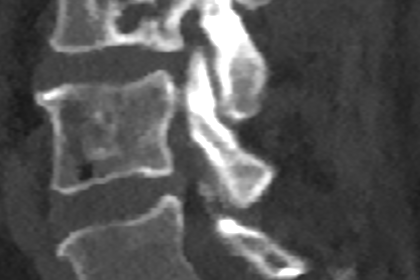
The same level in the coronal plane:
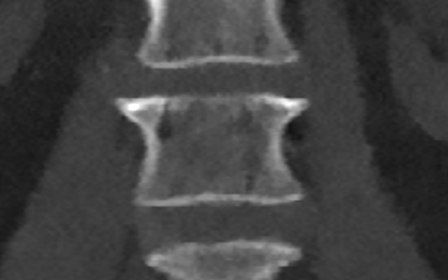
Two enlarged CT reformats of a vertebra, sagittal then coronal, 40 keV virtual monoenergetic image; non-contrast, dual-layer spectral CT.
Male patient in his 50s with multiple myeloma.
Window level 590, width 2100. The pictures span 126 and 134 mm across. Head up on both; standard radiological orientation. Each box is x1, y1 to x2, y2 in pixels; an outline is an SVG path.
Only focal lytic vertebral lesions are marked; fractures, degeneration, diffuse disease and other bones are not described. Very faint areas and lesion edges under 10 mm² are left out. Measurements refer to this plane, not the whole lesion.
The pictures show the lumbar spine.
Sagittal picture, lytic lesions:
[{"label": "focal osteolytic lesion", "size": "partly shown", "location": "outline M154 0L170 1L160 11V15L145 17L130 32L123 33L118 22L125 5L151 4Z"},
{"label": "focal osteolytic lesion", "size": "25 by 7 mm", "location": "outline M65 100L79 101L83 108L82 116L85 120L79 130L82 153L85 160L91 163V176L83 181L79 179V163L70 152L66 125L60 114Z"}]
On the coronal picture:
[{"label": "focal osteolytic lesion", "size": "8 by 5 mm", "location": "x1=158 y1=113 x2=175 y2=139"},
{"label": "focal osteolytic lesion", "size": "19 by 8 mm", "location": "outline M243 108L251 113L264 135L258 145L261 166L254 171H250L243 161V151L246 147L243 142L248 137L243 133H237L233 126Z"}]
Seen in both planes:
Sagittal x1=60 y1=100 x2=91 y2=181 matches coronal x1=233 y1=108 x2=264 y2=171; AP 9 mm, transverse 9 mm, craniocaudal 24 mm.